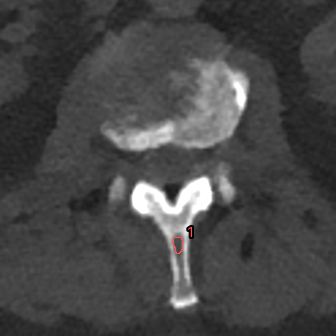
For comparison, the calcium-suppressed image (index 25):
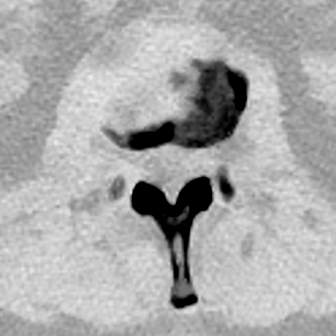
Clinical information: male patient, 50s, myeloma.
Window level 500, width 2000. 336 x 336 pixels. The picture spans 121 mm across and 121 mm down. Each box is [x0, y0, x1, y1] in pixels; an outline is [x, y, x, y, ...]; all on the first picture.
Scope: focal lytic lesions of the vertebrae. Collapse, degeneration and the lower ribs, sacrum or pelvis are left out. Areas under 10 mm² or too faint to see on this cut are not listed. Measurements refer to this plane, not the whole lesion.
Top picture: axial CT slice, enlarged on the vertebra, monoenergetic 40 keV image; non-contrast, dual-layer spectral CT.
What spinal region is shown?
The slice lies in the lumbar spine.
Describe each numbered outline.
1. 0.5 x 0.3 cm osteolytic lesion, at [174, 238, 181, 252].